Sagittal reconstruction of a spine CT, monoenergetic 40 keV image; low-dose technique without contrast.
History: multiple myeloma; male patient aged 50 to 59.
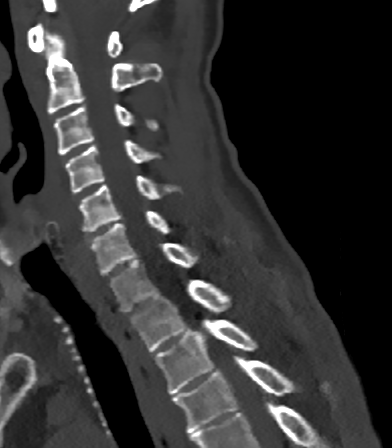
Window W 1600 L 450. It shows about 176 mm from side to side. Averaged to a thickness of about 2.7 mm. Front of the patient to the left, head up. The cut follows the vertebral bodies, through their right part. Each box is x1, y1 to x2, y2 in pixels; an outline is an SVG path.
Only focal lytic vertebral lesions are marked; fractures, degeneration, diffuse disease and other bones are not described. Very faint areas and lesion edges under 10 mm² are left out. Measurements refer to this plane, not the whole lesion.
Vertebrae in view: C1 to T4.
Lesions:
| Finding | Size | Location |
|---|---|---|
| focal osteolytic lesion | 0.6 x 0.4 cm | x1=54 y1=73 x2=62 y2=84 |